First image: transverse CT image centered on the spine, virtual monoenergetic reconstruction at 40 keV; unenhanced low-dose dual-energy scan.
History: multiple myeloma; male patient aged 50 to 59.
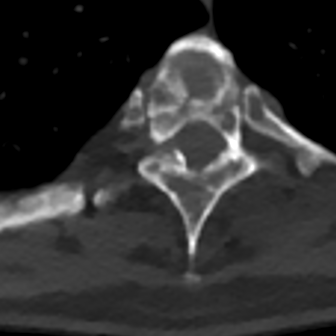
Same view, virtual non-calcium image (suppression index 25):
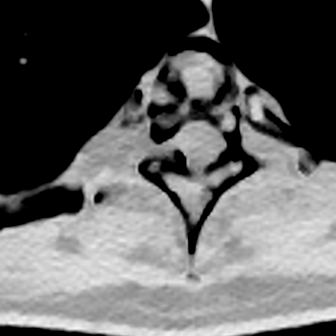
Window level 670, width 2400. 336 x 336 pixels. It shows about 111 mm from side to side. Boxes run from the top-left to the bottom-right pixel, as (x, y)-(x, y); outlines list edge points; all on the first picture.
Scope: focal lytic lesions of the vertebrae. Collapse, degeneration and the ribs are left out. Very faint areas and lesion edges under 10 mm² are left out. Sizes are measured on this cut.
The slice lies in the thoracic spine.
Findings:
Osteolytic lesion, 9 x 5 mm, in 2 parts (size of the first), (214, 104)-(235, 128) and (151, 88)-(170, 102).
Total: one osteolytic lesion.